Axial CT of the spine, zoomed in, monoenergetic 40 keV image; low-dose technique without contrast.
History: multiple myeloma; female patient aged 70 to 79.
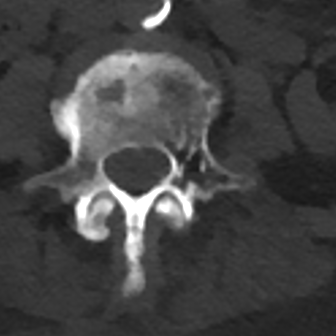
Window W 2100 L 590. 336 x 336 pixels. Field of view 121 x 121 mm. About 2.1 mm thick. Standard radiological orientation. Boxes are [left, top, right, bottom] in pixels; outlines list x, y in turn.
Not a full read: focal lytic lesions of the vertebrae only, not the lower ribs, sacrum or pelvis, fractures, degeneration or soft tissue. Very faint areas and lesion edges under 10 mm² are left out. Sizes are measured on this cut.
The slice lies in the lumbar spine.
The slice cuts parts of L3 and L4.
Vertebra: [24, 50, 254, 293].
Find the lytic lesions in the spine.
- Lytic lesion, 9 x 7 mm, at [167, 74, 185, 98].
- Lytic lesion, 20 x 11 mm, seen as 2 separate areas, of which the first was measured, outline [171, 142, 174, 143, 174, 148, 179, 153, 183, 151, 187, 143, 188, 150, 185, 154, 187, 163, 198, 150, 201, 151, 199, 170, 204, 176, 203, 186, 189, 179, 181, 186, 183, 162, 175, 156, 170, 148] and [208, 169, 226, 182].